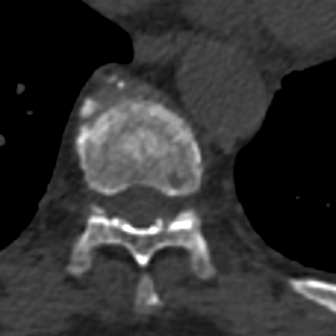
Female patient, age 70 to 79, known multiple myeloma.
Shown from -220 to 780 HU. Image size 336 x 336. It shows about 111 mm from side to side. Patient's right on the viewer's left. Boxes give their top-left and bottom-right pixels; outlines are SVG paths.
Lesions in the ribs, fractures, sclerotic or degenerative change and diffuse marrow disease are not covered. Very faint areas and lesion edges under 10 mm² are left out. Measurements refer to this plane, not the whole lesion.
Axial CT slice, enlarged on the vertebra, conventional reconstruction; low-dose technique without contrast.
Region: thoracic spine.
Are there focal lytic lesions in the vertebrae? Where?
| Finding | Size | Location |
|---|---|---|
| focal lytic lesion | 6 by 4 mm | x1=168 y1=172 x2=182 y2=186 |